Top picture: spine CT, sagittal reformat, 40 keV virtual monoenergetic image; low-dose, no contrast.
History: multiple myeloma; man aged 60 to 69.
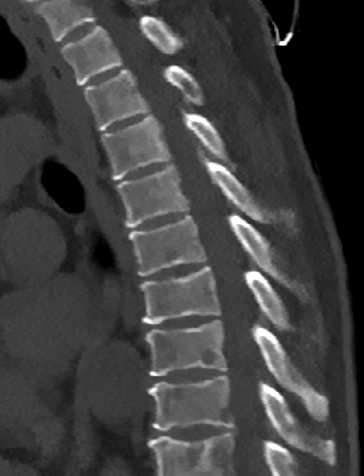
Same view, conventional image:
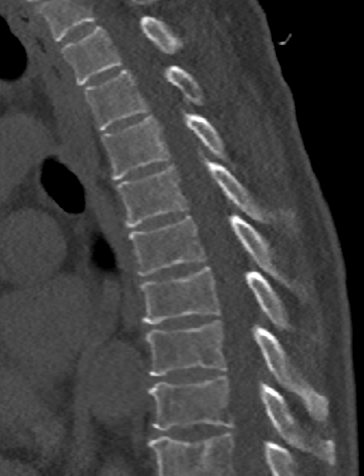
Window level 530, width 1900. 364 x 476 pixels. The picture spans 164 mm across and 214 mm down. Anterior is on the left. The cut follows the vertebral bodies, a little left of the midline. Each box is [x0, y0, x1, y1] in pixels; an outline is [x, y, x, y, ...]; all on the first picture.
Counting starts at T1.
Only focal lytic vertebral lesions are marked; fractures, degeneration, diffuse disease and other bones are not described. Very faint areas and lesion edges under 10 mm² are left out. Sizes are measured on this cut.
Vertebrae in view: T1 to T10.
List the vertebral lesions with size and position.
5 x 4 mm focal osteolytic lesion, at [166, 251, 175, 260].
7 x 6 mm focal osteolytic lesion, at [201, 349, 214, 363].
9 x 7 mm focal osteolytic lesion, at [186, 448, 201, 467].